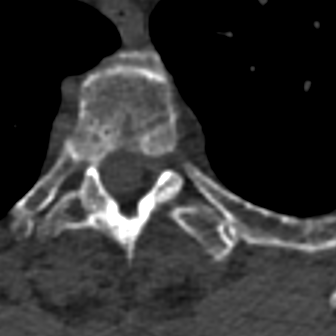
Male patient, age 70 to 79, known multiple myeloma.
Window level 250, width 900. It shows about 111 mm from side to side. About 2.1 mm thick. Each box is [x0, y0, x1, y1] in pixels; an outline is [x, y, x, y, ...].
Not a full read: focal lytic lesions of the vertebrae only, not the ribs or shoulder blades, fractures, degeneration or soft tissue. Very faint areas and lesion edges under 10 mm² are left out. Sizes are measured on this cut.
Axial CT slice, enlarged on the vertebra, conventional image; unenhanced low-dose dual-energy scan.
Thoracic spine.
Levels in the slice: T3 and T4.
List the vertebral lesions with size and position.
[{"label": "focal osteolytic lesion", "size": "12 x 7 mm", "location": "[143, 81, 166, 112]", "density": "attenuation near 60 HU"}]